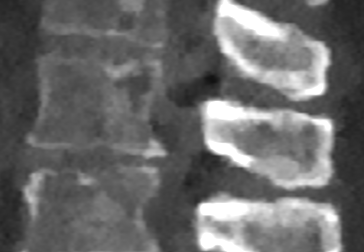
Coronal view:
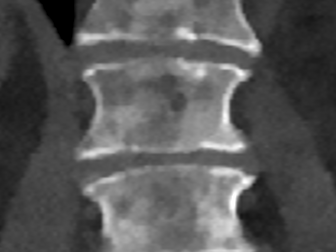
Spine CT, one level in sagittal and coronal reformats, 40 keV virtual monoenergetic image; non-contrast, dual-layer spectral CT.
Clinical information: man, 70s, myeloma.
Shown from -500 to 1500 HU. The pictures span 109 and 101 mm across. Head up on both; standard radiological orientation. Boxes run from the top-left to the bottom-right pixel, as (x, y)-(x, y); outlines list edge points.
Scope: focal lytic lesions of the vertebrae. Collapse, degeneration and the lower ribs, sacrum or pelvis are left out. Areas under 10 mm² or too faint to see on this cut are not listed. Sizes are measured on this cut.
The pictures show the thoracic and lumbar spine.
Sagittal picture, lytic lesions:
Lytic lesion, 13 mm, outline (144, 67) (148, 69) (151, 87) (139, 98) (134, 107) (126, 88) (115, 83) (129, 74) (140, 75).
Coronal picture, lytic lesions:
- Lytic lesion, 14 mm, outline (164, 74) (170, 74) (179, 82) (177, 90) (186, 97) (186, 105) (182, 110) (172, 110) (163, 95) (145, 85) (146, 82) (156, 81).
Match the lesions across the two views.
The lesion at (115, 67)-(151, 107) (sagittal) is the one at (145, 74)-(186, 111) (coronal): 11 mm front to back, 12 mm side to side, 12 mm tall.